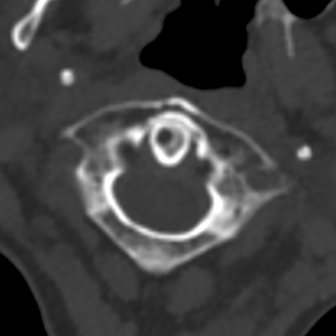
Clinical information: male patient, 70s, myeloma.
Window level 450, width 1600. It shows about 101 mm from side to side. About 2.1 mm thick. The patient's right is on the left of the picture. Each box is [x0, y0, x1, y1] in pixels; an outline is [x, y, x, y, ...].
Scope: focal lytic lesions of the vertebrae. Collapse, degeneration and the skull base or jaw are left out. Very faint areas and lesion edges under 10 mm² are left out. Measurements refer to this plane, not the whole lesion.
Spine CT, axial close-up, conventional reconstruction; low-dose, no contrast.
The slice cuts parts of C1 and C2.
The vertebra's cross-section is at [64, 98, 290, 273].
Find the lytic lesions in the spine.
[{"label": "osteolytic lesion", "size": "12 by 6 mm", "location": "outline [207, 124, 238, 138, 240, 143, 230, 147, 228, 152, 221, 152, 222, 144, 207, 132]"},
{"label": "osteolytic lesion", "size": "5 by 3 mm", "location": "[158, 131, 170, 143]"}]